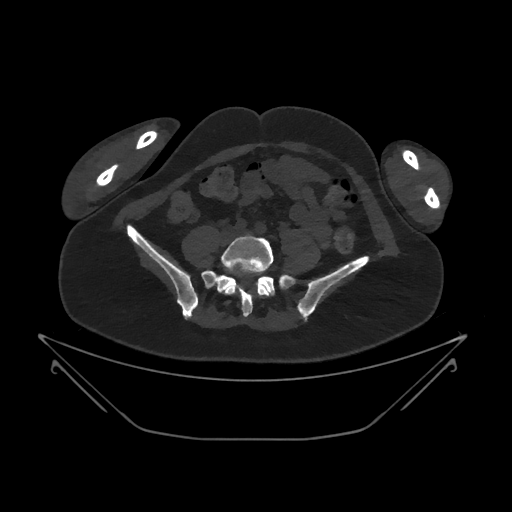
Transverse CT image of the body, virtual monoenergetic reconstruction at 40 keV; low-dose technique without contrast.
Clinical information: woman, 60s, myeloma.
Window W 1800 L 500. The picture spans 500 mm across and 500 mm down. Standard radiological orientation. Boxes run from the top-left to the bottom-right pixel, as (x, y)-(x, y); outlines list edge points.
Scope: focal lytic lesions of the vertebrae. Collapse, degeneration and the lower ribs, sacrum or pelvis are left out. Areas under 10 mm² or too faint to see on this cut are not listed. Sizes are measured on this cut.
Lumbar spine.
Vertebra: (221, 236)-(272, 294).
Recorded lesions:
No lytic lesion is recorded on this cut.